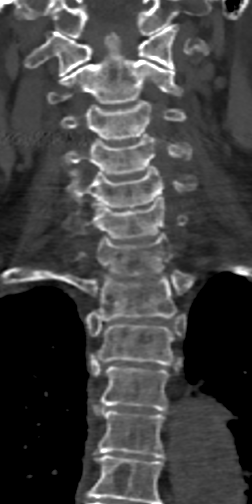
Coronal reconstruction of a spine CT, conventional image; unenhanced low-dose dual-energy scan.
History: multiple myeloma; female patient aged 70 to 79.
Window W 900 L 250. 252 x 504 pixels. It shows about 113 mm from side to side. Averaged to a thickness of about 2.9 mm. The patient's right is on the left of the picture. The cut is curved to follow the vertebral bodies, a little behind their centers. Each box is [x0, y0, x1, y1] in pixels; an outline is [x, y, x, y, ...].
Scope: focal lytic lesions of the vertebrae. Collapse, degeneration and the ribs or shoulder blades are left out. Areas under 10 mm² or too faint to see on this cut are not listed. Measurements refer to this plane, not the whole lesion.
Levels shown: C1 to T5.
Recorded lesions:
Osteolytic lesion, 8 x 4 mm, at [104, 296, 114, 312]. 10 x 5 mm osteolytic lesion, at [128, 433, 148, 444]. Osteolytic lesion, 14 x 7 mm, at [113, 464, 129, 493].
In all, three osteolytic lesions on this image. Largest: 14 x 7 mm.